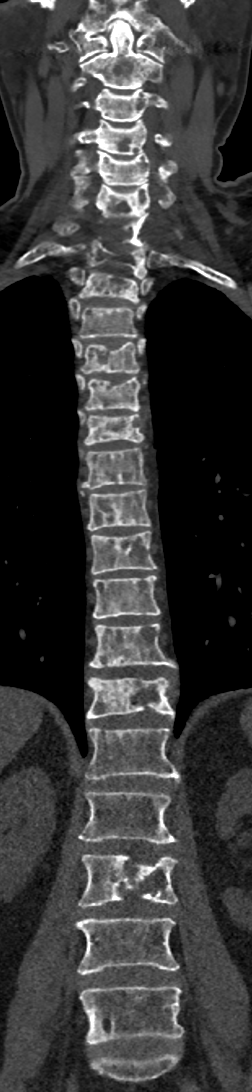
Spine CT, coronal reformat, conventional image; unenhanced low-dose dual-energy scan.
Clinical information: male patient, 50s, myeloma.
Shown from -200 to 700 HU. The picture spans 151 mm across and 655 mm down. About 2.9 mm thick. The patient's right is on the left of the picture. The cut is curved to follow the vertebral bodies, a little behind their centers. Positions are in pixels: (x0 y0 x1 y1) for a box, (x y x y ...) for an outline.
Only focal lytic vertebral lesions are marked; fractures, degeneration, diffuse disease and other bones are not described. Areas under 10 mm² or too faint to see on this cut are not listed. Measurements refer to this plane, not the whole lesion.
The image shows C1 to L5.
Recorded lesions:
Focal osteolytic lesion, 13 x 9 mm, at (113 61 133 75).
Focal osteolytic lesion, 8 x 4 mm, at (147 71 159 78).
Focal osteolytic lesion, 7 x 5 mm, at (137 99 144 109).
Focal osteolytic lesion, 10 x 7 mm, at (118 138 130 151).
Focal osteolytic lesion, 7 x 4 mm, at (139 158 146 169).
Focal osteolytic lesion, 20 x 14 mm, seen as 7 separate areas, of which the first was measured, (109 219 131 247), (110 264 133 283), (108 199 130 213), (119 254 134 263), (81 239 91 255), (97 252 104 260) and (102 236 106 243).
Focal osteolytic lesion, 8 x 3 mm, at (139 190 144 203).
Focal osteolytic lesion, 6 x 3 mm, at (96 283 102 290).
Focal osteolytic lesion, 10 x 8 mm, at (96 350 110 363).
Focal osteolytic lesion, 8 x 4 mm, at (124 352 131 364).
Focal osteolytic lesion, 11 x 6 mm, at (98 395 115 406).
Focal osteolytic lesion, 10 x 5 mm, at (108 422 123 430).
Focal osteolytic lesion, 6 x 5 mm, at (132 418 139 426).
Focal osteolytic lesion, 9 x 5 mm, at (105 472 117 481).
Focal osteolytic lesion, 6 x 5 mm, at (122 473 131 481).
Focal osteolytic lesion, 10 x 4 mm, at (132 453 138 469).
Focal osteolytic lesion, 11 x 7 mm, seen as 2 separate areas, of which the first was measured, (97 498 112 512) and (94 511 102 525).
Focal osteolytic lesion, 5 x 4 mm, at (107 517 113 523).
Focal osteolytic lesion, 8 x 4 mm, at (134 494 141 506).
Focal osteolytic lesion, 17 x 11 mm, seen as 3 separate areas, of which the first was measured, (129 537 147 564), (121 540 129 548) and (106 558 113 566).
Focal osteolytic lesion, 7 x 4 mm, at (97 582 103 593).
Focal osteolytic lesion, 12 x 6 mm, at (137 580 149 598).
Focal osteolytic lesion, 6 x 5 mm, at (100 655 107 664).
Focal osteolytic lesion, 8 x 3 mm, at (116 630 121 641).
Focal osteolytic lesion, 12 x 10 mm, at (139 626 158 644).
Focal osteolytic lesion, 7 x 5 mm, at (149 649 157 658).
Focal osteolytic lesion, 9 x 7 mm, at (94 702 107 713).
Focal osteolytic lesion, 18 x 10 mm, at (131 687 159 704).
Focal osteolytic lesion, 10 x 6 mm, at (145 741 160 751).
Focal osteolytic lesion, 6 x 5 mm, at (92 873 99 883).
Focal osteolytic lesion, 31 x 13 mm, seen as 2 separate areas, of which the first was measured, outline (158 870 162 870 165 876 165 881 164 886 156 891 142 893 138 897 127 897 123 896 116 889 120 882 124 883 123 887 126 891 137 889 140 882 142 882 147 877 154 875) and (123 861 138 884).
Focal osteolytic lesion, 8 x 5 mm, at (90 933 99 946).
Focal osteolytic lesion, 8 x 5 mm, at (152 935 162 945).
Focal osteolytic lesion, 8 x 5 mm, at (103 1019 110 1032).